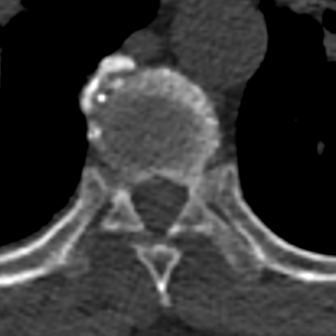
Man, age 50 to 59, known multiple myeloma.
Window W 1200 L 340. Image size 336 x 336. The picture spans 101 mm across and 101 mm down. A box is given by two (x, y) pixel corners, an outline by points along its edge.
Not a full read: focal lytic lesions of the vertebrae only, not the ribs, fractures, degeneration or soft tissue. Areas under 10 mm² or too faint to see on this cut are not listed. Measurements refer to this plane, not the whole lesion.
Axial CT slice, enlarged on the vertebra, conventional reconstruction; unenhanced low-dose dual-energy scan.
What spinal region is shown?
Thoracic spine.
Levels in the slice: T7 and T8.
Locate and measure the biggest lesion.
No lytic lesion was outlined on this cut.